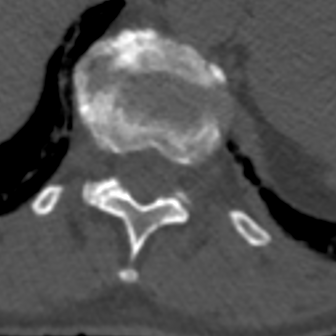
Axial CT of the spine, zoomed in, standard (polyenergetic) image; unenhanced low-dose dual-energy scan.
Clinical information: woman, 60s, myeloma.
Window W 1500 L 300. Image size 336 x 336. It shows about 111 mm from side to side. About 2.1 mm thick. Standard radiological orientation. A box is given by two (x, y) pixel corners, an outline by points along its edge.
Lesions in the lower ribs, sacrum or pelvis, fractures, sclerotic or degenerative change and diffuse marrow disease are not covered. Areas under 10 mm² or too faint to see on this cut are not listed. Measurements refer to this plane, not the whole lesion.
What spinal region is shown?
The slice lies in the thoracic and lumbar spine.
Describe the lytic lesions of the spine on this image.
No focal lytic lesion is marked on this image.